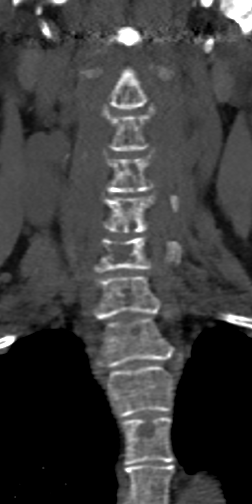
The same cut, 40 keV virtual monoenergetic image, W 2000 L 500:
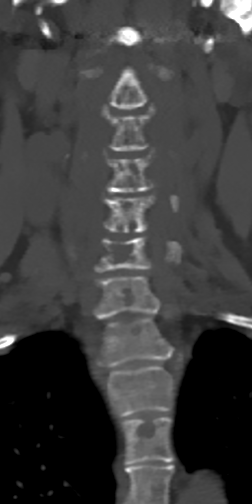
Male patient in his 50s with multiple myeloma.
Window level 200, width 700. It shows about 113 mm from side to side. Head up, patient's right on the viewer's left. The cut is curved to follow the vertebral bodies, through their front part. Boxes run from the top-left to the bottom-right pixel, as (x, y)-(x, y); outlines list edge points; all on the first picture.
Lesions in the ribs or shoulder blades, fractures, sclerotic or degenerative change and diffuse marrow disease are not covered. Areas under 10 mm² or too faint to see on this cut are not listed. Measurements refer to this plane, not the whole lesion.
Top picture: coronal reconstruction of a spine CT, standard (polyenergetic) image; unenhanced low-dose dual-energy scan.
Vertebrae in view: C1 to T4.
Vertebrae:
C1: (116, 28)-(139, 44)
C2: (110, 70)-(146, 108)
C3: (103, 111)-(152, 150)
C4: (108, 157)-(148, 192)
C5: (105, 197)-(177, 231)
C6: (96, 238)-(181, 270)
C7: (94, 277)-(159, 317)
T1: (98, 319)-(172, 366)
T2: (107, 367)-(173, 416)
T3: (123, 418)-(173, 463)
T4: (123, 466)-(174, 503)
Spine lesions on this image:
9 by 7 mm focal osteolytic lesion, at (118, 129)-(135, 144). Focal osteolytic lesion, 11 by 8 mm, at (121, 164)-(139, 186). 5 by 3 mm focal osteolytic lesion, at (121, 202)-(131, 208). Focal osteolytic lesion, 13 by 9 mm, at (108, 242)-(134, 262). 8 by 6 mm focal osteolytic lesion, at (123, 289)-(135, 305). Focal osteolytic lesion, 10 by 8 mm, at (137, 422)-(158, 438). Focal osteolytic lesion, 5 by 3 mm, at (156, 447)-(165, 454). Focal osteolytic lesion, 9 by 6 mm, at (149, 487)-(163, 501).
Summary: eight focal osteolytic lesions. Largest: 13 by 9 mm.